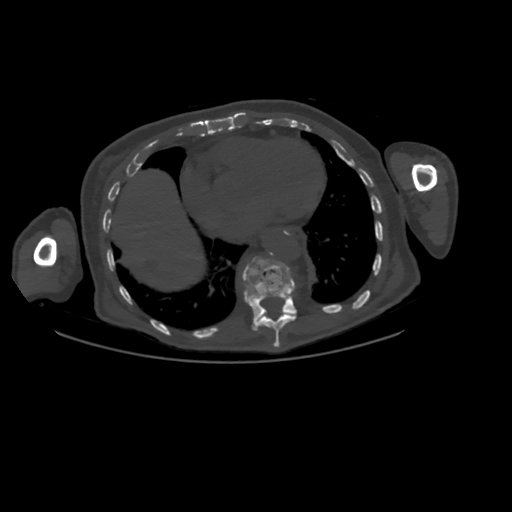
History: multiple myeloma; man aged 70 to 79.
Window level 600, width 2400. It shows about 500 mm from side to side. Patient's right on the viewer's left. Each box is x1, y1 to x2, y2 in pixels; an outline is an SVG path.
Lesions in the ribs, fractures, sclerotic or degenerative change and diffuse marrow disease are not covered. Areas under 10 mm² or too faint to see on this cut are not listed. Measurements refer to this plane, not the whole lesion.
CT, axial slice, full field of view, 40 keV virtual monoenergetic image; non-contrast, dual-layer spectral CT.
Region: thoracic spine.
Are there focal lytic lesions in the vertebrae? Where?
22 x 9 mm focal osteolytic lesion, at x1=281 y1=263 x2=290 y2=285.
In all, one focal osteolytic lesion on this image.